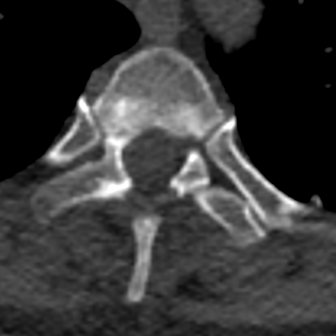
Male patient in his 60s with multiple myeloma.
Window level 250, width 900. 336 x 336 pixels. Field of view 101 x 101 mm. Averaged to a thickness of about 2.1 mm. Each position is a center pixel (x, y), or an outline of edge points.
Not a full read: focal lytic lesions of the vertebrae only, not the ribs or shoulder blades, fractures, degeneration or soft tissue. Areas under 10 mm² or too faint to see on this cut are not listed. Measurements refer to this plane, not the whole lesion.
Transverse CT image centered on the spine, conventional image; non-contrast, dual-layer spectral CT.
Region: thoracic spine.
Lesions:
No focal lytic lesion is marked on this image.